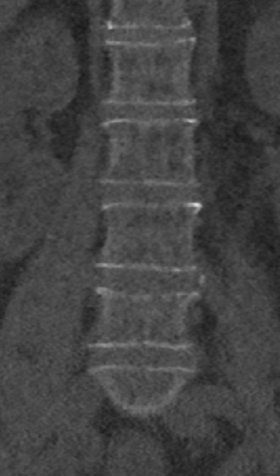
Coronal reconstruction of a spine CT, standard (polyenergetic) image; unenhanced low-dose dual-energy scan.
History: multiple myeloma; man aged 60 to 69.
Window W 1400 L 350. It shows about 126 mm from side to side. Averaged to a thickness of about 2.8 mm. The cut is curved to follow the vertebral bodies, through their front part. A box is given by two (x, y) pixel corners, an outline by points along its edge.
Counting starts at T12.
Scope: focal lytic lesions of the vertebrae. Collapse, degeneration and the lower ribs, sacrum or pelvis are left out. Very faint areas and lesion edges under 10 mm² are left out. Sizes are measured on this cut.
The image shows T12 to L5.
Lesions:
Partly shown osteolytic lesion, at (124, 0)-(138, 13). Osteolytic lesion, 1.4 x 0.7 cm, at (150, 124)-(181, 140); attenuation near 20 HU.
Summary: two osteolytic lesions.